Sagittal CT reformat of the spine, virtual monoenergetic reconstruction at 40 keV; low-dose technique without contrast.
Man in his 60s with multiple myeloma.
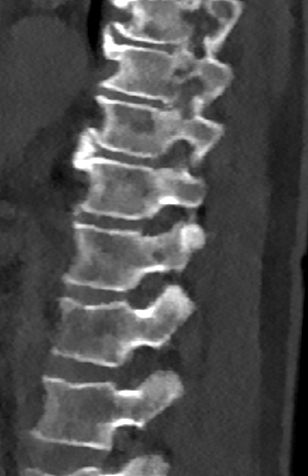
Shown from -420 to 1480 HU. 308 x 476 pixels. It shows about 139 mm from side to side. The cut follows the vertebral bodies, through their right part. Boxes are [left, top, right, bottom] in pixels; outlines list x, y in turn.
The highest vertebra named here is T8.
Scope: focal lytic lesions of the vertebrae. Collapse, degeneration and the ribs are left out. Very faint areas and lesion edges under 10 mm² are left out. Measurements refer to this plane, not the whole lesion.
The image shows T8 to L3.
Findings:
| Finding | Size | Location |
|---|---|---|
| focal osteolytic lesion | 7 by 5 mm | [145, 25, 156, 36] |
| focal osteolytic lesion | 6 by 6 mm | [166, 81, 178, 94] |
| focal osteolytic lesion | 21 by 11 mm | outline [115, 107, 128, 107, 136, 111, 149, 111, 154, 132, 133, 132, 134, 129, 129, 123, 125, 122, 125, 120, 135, 113, 133, 111, 115, 110] |
| focal osteolytic lesion | 12 by 10 mm | [64, 323, 90, 345] |
| focal osteolytic lesion | 11 by 7 mm | [93, 321, 115, 335] |
| focal osteolytic lesion | 21 by 12 mm | [77, 395, 122, 421] |